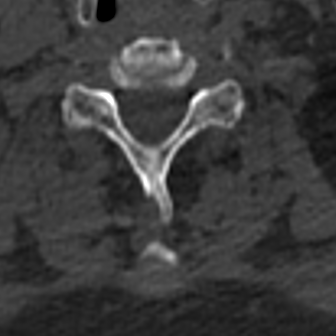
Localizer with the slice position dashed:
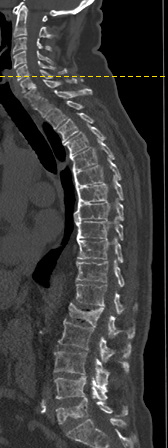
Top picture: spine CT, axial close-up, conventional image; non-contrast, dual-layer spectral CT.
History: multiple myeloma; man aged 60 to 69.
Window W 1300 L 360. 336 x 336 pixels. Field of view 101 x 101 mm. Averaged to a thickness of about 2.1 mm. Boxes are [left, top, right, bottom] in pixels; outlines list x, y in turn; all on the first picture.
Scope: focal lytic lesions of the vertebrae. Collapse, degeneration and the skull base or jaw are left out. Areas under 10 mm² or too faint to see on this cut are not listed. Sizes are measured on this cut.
The slice cuts parts of C5 and C6.
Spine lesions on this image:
No lytic lesion is recorded on this cut.